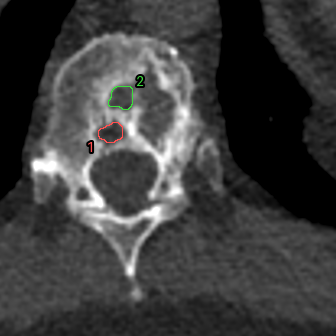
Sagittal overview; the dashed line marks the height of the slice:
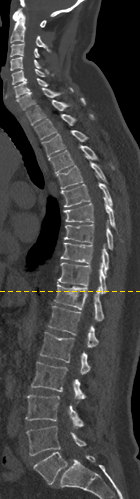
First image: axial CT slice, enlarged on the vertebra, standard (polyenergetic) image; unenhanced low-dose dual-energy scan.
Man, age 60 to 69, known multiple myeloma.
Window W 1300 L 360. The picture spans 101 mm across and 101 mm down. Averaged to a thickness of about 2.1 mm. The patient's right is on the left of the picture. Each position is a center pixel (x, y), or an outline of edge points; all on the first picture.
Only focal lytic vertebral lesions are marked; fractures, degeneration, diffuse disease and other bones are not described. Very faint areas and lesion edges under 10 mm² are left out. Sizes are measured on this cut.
The slice cuts parts of T10 and T11.
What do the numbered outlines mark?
1. 7 by 5 mm focal lytic lesion, at center (110, 132).
2. Focal lytic lesion, 8 by 6 mm, at center (120, 97).